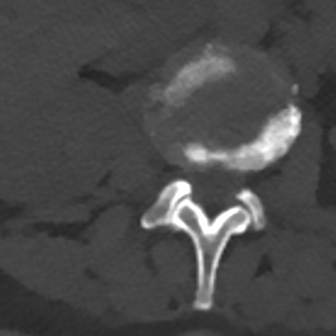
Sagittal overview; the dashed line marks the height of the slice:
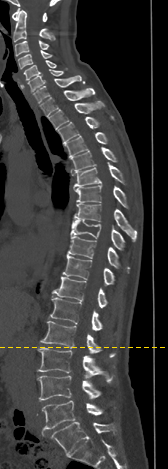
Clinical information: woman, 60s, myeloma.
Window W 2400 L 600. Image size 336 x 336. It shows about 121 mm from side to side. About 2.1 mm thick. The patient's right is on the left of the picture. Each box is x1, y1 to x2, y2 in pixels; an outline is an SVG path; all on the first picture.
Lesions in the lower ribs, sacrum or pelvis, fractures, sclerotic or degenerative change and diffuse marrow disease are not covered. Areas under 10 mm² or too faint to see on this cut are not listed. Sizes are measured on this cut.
First image: axial CT slice, enlarged on the vertebra, 40 keV virtual monoenergetic image; non-contrast, dual-layer spectral CT.
Levels in the slice: L2 and L3.
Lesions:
No lytic lesion was outlined on this cut.